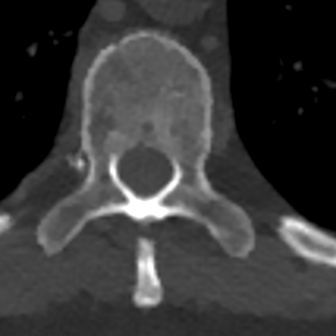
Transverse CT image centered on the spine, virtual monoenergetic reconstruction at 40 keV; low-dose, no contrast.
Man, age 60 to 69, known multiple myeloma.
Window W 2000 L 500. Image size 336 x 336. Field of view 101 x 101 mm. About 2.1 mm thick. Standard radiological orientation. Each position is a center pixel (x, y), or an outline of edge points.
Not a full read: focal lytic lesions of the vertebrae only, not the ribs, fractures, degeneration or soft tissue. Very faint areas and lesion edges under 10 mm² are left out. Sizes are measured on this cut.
Thoracic spine.
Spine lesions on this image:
Osteolytic lesion, 8 x 6 mm, at center (101, 123).
In all, one osteolytic lesion on this image.